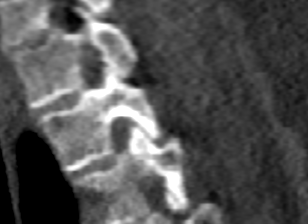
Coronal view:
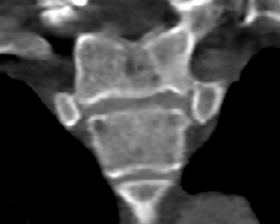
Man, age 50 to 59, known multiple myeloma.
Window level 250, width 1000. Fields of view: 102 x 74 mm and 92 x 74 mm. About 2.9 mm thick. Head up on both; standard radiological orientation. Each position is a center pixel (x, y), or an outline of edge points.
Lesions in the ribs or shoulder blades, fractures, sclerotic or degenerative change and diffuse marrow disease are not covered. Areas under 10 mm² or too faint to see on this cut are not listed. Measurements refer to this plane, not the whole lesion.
Sagittal and coronal CT close-ups of one vertebra, conventional image; low-dose technique without contrast.
The pictures show the cervical and thoracic spine.
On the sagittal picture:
4 x 3 mm focal lytic lesion, at center (57, 121).
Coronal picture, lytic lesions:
Focal lytic lesion, 5 x 4 mm, at center (100, 126).
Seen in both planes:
Sagittal center (57, 121) matches coronal center (100, 126); AP 4 mm, transverse 4 mm, craniocaudal 4 mm.